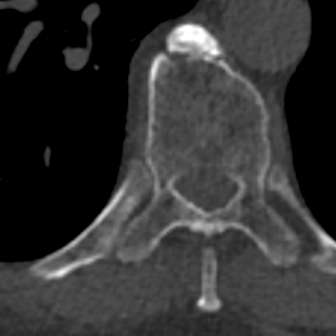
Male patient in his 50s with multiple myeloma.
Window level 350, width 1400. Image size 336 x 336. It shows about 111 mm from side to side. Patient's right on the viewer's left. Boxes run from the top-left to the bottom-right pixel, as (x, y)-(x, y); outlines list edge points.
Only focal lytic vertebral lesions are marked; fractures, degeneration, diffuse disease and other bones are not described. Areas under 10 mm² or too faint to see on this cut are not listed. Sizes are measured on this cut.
Axial CT of the spine, zoomed in, standard (polyenergetic) image; non-contrast, dual-layer spectral CT.
The slice lies in the thoracic spine.
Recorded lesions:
| Finding | Size | Location |
|---|---|---|
| focal lytic lesion | 1.3 x 1.1 cm, about 30 HU inside | (160, 114)-(195, 147) |
| focal lytic lesion | 0.8 x 0.6 cm | (175, 63)-(197, 86) |
| focal lytic lesion | 0.8 x 0.7 cm, about 10 HU inside | (199, 140)-(222, 163) |